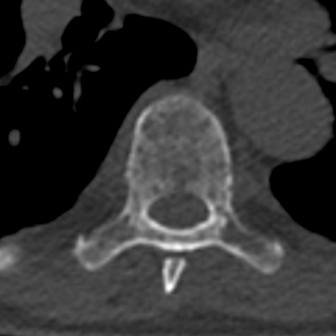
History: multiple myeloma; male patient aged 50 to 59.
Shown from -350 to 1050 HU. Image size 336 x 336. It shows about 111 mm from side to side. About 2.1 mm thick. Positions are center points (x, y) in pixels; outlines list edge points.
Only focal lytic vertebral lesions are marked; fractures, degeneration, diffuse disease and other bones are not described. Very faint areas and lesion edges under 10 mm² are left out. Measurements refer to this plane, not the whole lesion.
Spine CT, axial close-up, standard (polyenergetic) image; non-contrast, dual-layer spectral CT.
The slice lies in the thoracic spine.
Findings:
- Focal osteolytic lesion, 6 x 4 mm, at center (149, 129).
- Focal osteolytic lesion, 10 x 7 mm, at center (184, 177); attenuation near 50 HU.